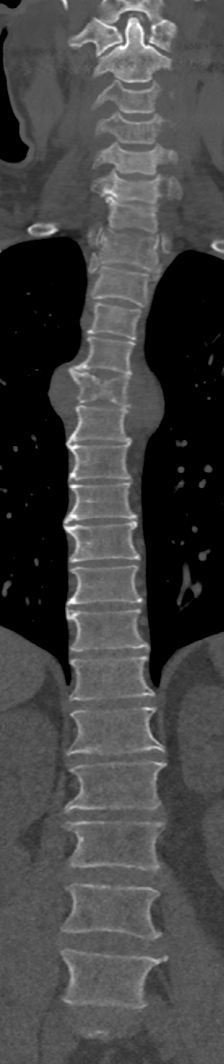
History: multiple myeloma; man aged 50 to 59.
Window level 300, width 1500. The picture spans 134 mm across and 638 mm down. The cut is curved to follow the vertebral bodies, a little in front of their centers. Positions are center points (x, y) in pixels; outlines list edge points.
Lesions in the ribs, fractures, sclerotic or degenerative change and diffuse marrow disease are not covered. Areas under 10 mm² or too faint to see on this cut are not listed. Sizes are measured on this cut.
Spine CT, coronal reformat, conventional reconstruction; non-contrast, dual-layer spectral CT.
Levels shown: C1 to L5.
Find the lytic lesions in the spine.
0.7 x 0.5 cm lytic lesion, at center (116, 91). Lytic lesion, 0.8 x 0.4 cm, at center (144, 247). Lytic lesion, 0.7 x 0.5 cm, at center (138, 296). 0.5 x 0.4 cm lytic lesion, at center (101, 310). 0.5 x 0.4 cm lytic lesion, at center (90, 575). Lytic lesion, 1.2 x 0.6 cm, at center (136, 833).
Total: six lytic lesions. The largest measures 1.2 x 0.6 cm.